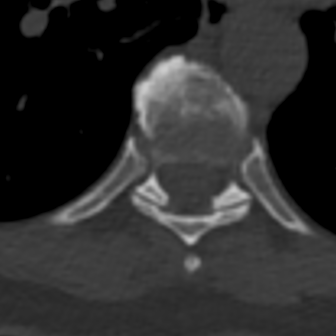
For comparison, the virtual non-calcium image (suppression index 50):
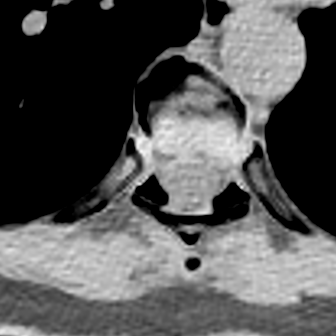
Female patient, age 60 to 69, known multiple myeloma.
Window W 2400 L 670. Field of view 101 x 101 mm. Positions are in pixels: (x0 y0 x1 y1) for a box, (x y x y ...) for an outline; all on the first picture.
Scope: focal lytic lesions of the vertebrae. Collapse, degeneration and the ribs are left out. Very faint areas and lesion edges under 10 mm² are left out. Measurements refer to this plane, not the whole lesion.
First image: spine CT, axial close-up, conventional reconstruction; unenhanced low-dose dual-energy scan.
Region: thoracic spine.
Levels in the slice: T8 and T9.
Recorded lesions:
No lytic lesion is recorded on this cut.